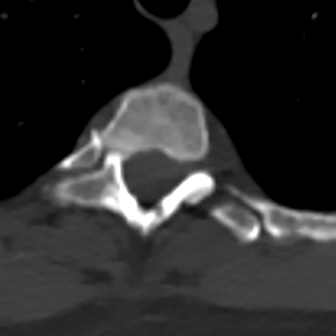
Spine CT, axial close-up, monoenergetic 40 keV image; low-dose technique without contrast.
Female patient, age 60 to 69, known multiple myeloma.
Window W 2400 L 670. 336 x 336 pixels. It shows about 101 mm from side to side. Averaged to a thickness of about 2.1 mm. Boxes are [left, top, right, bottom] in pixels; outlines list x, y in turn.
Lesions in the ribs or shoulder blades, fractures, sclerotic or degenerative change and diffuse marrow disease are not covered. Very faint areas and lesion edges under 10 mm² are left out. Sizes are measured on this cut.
Thoracic spine.
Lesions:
No lytic lesion is recorded on this cut.